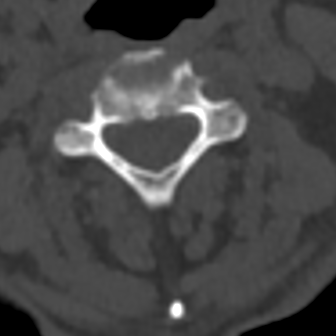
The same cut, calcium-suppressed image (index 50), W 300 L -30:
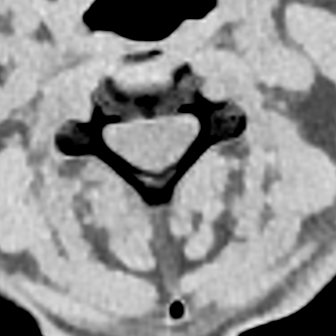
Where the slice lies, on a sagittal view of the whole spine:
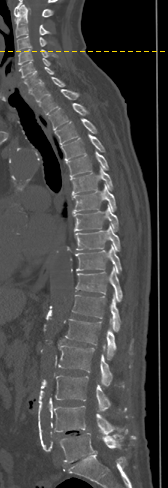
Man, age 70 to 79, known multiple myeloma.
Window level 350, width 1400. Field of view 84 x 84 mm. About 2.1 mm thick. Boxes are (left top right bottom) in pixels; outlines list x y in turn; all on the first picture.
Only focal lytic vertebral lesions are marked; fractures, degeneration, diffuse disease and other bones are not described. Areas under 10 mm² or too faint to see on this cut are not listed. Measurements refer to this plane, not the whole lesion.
First image: spine CT, axial close-up, conventional reconstruction; non-contrast, dual-layer spectral CT.
The slice passes through C4.
Lesions:
No lytic lesion is recorded on this cut.